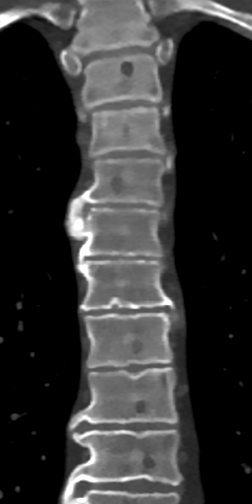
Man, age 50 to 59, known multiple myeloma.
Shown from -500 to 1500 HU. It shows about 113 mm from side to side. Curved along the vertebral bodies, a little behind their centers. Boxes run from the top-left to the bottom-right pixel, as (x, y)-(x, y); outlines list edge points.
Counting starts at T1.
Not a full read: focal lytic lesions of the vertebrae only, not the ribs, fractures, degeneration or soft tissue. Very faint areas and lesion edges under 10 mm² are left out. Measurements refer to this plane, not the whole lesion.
Coronal CT reformat of the spine, virtual monoenergetic reconstruction at 40 keV; unenhanced low-dose dual-energy scan.
Levels shown: T1 to T10.
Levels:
T1: (71, 0)-(158, 53); T2: (82, 54)-(161, 107); T3: (90, 107)-(163, 154); T4: (81, 159)-(163, 204); T5: (80, 208)-(161, 257); T6: (78, 261)-(172, 309); T7: (86, 313)-(172, 367); T8: (71, 368)-(178, 425); T9: (64, 431)-(182, 496); T10: (62, 490)-(178, 503)
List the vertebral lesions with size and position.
Osteolytic lesion, 7 x 6 mm, at (121, 62)-(133, 76).
Osteolytic lesion, 8 x 6 mm, at (110, 177)-(122, 194).
Osteolytic lesion, 6 x 5 mm, at (132, 340)-(142, 353).
Osteolytic lesion, 6 x 4 mm, at (136, 401)-(144, 412).
Osteolytic lesion, 6 x 2 mm, at (160, 375)-(165, 387).
Osteolytic lesion, 6 x 3 mm, at (120, 465)-(130, 473).
Osteolytic lesion, 7 x 5 mm, at (143, 454)-(155, 469).